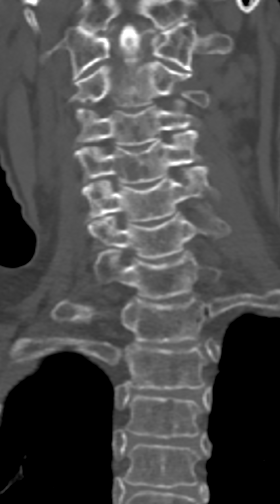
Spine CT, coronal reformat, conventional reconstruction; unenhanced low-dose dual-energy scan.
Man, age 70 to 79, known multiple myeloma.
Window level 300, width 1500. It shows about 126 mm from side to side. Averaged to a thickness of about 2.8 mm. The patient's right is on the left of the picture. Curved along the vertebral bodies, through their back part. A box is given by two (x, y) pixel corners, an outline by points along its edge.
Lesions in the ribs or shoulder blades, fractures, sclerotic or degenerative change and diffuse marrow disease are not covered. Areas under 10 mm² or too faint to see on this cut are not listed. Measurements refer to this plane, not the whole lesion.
The image shows C1 to T5.
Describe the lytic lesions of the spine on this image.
6 by 3 mm osteolytic lesion, at (133, 127)-(141, 139). Osteolytic lesion, 19 by 8 mm, outline (126, 161) (145, 167) (148, 170) (147, 176) (132, 180) (126, 172) (116, 169) (112, 165) (107, 166) (110, 163) (122, 166). Osteolytic lesion, 11 by 8 mm, at (150, 273)-(172, 290).
In all, three osteolytic lesions on this image. Largest: 19 by 8 mm.